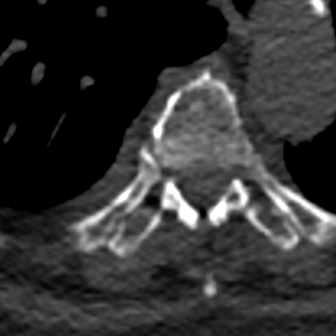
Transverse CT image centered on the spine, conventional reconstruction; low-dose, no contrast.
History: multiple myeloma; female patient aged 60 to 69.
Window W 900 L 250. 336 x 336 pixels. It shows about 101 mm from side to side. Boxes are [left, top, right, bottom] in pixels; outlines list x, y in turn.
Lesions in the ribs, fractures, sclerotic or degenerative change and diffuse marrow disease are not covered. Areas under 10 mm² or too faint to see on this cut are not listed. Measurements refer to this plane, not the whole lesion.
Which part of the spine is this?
Thoracic spine.
Levels in the slice: T4 and T5.
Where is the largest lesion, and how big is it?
- Focal osteolytic lesion, 18 mm, outline [201, 89, 208, 93, 211, 105, 231, 116, 227, 130, 216, 128, 219, 123, 216, 113, 207, 110, 206, 103, 199, 99, 192, 101, 183, 111, 174, 109, 184, 93, 198, 92].